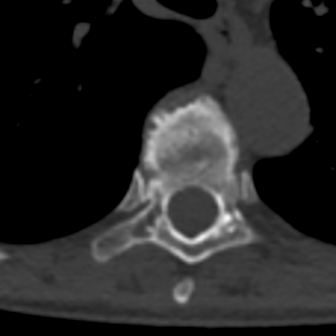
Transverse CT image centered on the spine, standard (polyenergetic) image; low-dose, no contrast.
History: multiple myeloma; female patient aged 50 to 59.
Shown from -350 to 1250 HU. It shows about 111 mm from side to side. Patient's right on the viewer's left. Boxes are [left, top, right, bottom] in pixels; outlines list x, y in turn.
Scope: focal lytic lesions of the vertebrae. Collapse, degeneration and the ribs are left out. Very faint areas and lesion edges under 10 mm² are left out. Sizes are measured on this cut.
Thoracic spine.
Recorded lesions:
No focal lytic lesion is marked on this image.